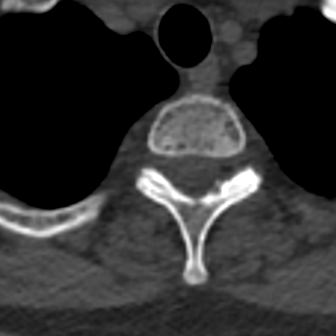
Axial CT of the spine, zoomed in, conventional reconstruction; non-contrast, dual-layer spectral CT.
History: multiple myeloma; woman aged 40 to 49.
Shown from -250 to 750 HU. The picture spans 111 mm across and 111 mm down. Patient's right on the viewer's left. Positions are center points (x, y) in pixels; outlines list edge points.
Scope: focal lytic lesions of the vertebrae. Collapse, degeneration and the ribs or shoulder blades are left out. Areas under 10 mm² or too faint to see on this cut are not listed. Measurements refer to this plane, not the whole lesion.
Region: thoracic spine.
The slice cuts parts of T2 and T3.
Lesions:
Focal lytic lesion, 0.6 x 0.3 cm, at center (232, 130).